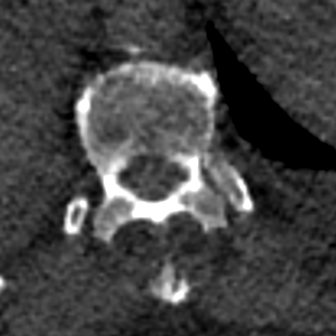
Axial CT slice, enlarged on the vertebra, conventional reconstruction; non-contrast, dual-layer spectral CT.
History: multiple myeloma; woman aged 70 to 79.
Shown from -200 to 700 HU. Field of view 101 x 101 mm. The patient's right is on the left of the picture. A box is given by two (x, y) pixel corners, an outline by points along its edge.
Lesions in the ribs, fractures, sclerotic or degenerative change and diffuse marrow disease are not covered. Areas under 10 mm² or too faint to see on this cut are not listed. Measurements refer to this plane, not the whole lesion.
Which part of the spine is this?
Region: thoracic spine.
The vertebra's cross-section is at (77, 65)-(226, 242).
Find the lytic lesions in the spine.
No lytic lesion is recorded on this cut.